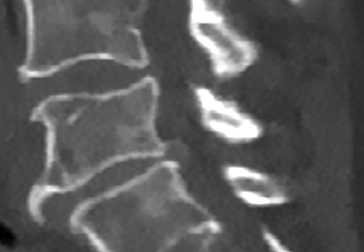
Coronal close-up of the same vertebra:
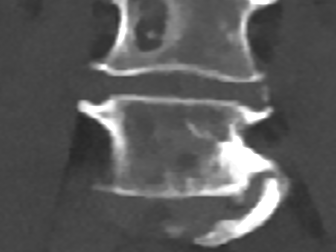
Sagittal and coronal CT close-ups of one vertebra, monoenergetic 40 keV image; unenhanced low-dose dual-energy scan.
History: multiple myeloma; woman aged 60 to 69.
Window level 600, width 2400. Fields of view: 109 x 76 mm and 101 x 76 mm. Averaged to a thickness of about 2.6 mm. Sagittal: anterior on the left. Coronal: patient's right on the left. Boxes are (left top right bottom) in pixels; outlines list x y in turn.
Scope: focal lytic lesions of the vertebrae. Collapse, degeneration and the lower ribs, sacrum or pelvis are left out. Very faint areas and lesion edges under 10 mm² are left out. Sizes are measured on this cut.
Region: lumbar spine.
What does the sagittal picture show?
Lytic lesion, 5 by 4 mm, at (59 147 72 162).
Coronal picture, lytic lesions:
Lytic lesion, partly visible, at (131 0 166 51).
Lytic lesion, 8 by 5 mm, at (131 113 153 131).
Lytic lesion, 8 by 5 mm, at (177 152 201 167).
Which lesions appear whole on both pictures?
The lesion at (59 147 72 162) (sagittal) is the one at (177 152 201 167) (coronal): 4 mm front to back, 7 mm side to side, 5 mm tall.